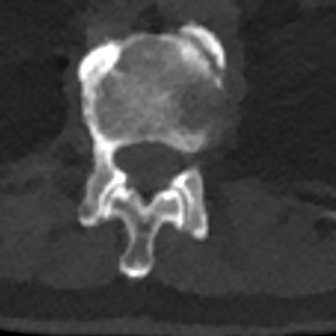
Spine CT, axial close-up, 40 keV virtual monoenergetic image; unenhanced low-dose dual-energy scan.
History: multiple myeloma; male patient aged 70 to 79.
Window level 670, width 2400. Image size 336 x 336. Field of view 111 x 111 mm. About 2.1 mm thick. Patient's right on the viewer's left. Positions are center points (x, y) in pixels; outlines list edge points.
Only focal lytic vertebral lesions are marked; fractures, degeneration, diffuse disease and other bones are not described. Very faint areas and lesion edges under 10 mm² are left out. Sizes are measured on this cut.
Thoracic and lumbar spine.
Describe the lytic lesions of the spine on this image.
No lytic lesion was outlined on this cut.